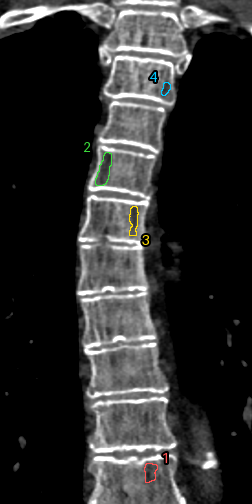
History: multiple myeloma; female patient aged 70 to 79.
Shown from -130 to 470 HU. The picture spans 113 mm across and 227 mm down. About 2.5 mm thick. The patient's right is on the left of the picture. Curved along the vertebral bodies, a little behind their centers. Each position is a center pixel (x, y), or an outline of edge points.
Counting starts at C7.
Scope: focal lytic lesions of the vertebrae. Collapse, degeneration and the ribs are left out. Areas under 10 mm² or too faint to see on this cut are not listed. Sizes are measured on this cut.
Spine CT, coronal reformat, standard (polyenergetic) image; non-contrast, dual-layer spectral CT.
The image shows C7 to T10.
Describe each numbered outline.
1. Osteolytic lesion, 0.8 x 0.5 cm, at center (150, 472).
2. Osteolytic lesion, 1.5 x 0.5 cm, at center (103, 168); mean about 10 HU.
3. Osteolytic lesion, 1.3 x 0.3 cm, at center (133, 220).
4. Osteolytic lesion, 0.6 x 0.3 cm, at center (165, 88).